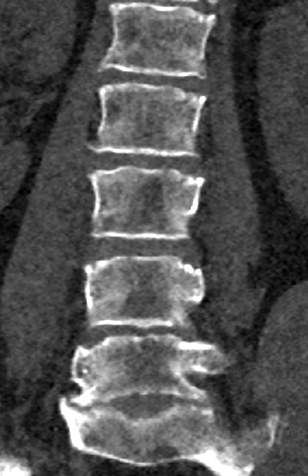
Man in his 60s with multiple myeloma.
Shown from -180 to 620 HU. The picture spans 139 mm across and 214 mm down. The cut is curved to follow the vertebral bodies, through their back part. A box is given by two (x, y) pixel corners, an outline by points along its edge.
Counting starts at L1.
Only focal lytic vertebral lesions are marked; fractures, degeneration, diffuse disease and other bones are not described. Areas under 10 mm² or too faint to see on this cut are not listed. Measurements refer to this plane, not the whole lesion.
Coronal reconstruction of a spine CT, standard (polyenergetic) image; unenhanced low-dose dual-energy scan.
Levels shown: L1 to L5.
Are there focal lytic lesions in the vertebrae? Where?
Focal lytic lesion, 9 by 7 mm, at (123, 23)-(137, 43). Focal lytic lesion, 9 by 4 mm, at (127, 57)-(145, 65). Focal lytic lesion, 10 by 7 mm, at (105, 102)-(120, 123). 6 by 5 mm focal lytic lesion, at (103, 217)-(113, 229). Focal lytic lesion, 24 by 12 mm, outline (153, 178) (157, 178) (161, 184) (160, 188) (162, 192) (160, 197) (162, 200) (160, 203) (162, 207) (158, 213) (162, 218) (166, 219) (166, 221) (162, 222) (164, 225) (163, 229) (157, 229) (153, 223) (143, 224) (139, 222) (140, 211) (145, 207) (144, 202) (137, 199) (139, 196) (138, 192) (148, 180). Focal lytic lesion, 22 by 17 mm, outline (144, 275) (151, 276) (151, 289) (156, 294) (154, 304) (156, 307) (154, 309) (161, 310) (162, 315) (142, 317) (126, 316) (123, 310) (125, 308) (125, 301) (132, 291) (141, 288) (137, 281) (139, 277). Focal lytic lesion, 27 by 20 mm, outline (148, 341) (156, 341) (170, 347) (167, 352) (160, 354) (162, 363) (158, 367) (161, 374) (168, 371) (175, 381) (174, 383) (163, 385) (151, 381) (121, 382) (130, 377) (127, 373) (129, 366) (139, 365) (137, 354) (142, 351) (142, 343).
In all, seven focal lytic lesions on this image. The largest measures 27 by 20 mm.